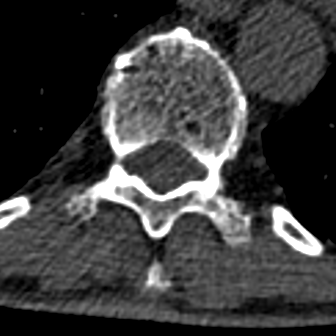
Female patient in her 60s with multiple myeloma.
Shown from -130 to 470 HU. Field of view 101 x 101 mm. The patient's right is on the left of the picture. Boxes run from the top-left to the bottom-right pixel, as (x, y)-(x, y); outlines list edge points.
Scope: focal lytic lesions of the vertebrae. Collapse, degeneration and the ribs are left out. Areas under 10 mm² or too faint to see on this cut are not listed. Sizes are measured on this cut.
Axial CT slice, enlarged on the vertebra, conventional image; unenhanced low-dose dual-energy scan.
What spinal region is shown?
Region: thoracic spine.
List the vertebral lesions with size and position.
5 x 4 mm focal lytic lesion, at (187, 121)-(200, 134).